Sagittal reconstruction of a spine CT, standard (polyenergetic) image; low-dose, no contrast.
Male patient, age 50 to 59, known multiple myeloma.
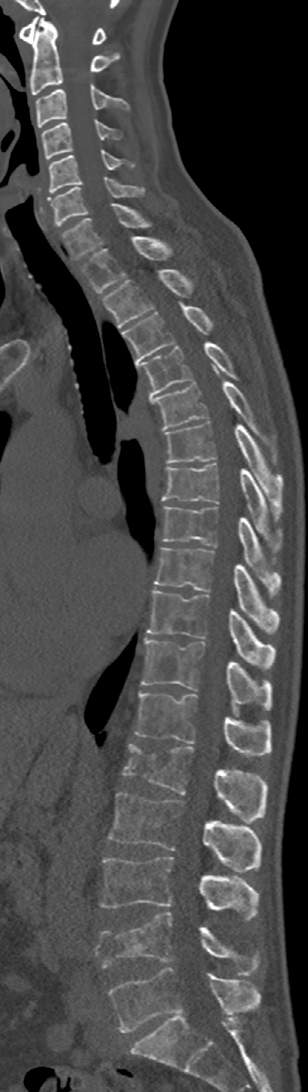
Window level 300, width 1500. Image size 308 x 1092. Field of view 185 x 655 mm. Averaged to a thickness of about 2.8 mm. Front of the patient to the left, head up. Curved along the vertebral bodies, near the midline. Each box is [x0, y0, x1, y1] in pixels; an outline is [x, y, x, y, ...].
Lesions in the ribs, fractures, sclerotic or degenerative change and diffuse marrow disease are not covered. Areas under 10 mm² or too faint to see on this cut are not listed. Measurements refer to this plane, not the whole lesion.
Vertebrae in view: C1 to L5.
Recorded lesions:
- 6 mm focal osteolytic lesion, at [59, 143, 65, 149].
- 13 mm focal osteolytic lesion, in 2 parts (size of the first), [89, 265, 107, 280] and [108, 261, 118, 272]; attenuation near 30 HU.
- 9 mm focal osteolytic lesion, at [136, 329, 147, 343]; attenuation near 60 HU.
- 9 mm focal osteolytic lesion, at [156, 334, 170, 343].
- 21 mm focal osteolytic lesion, at [149, 358, 181, 389]; attenuation near 80 HU.
- 15 mm focal osteolytic lesion, at [171, 434, 185, 457]; attenuation near 60 HU.
- 14 mm focal osteolytic lesion, at [246, 486, 258, 508]; attenuation near 50 HU.
- 12 mm focal osteolytic lesion, at [205, 511, 216, 529]; attenuation near 60 HU.
- 7 mm focal osteolytic lesion, at [158, 618, 162, 628].
- 24 mm focal osteolytic lesion, outline [200, 606, 205, 606, 207, 609, 207, 628, 204, 630, 201, 629, 195, 634, 191, 634, 190, 628, 188, 628, 187, 630, 178, 630, 173, 628, 173, 623, 177, 618, 181, 618, 188, 623, 194, 620, 196, 618, 194, 614, 197, 608]; attenuation near 60 HU.
- 15 mm focal osteolytic lesion, at [160, 655, 176, 679]; attenuation near 40 HU.
- 9 mm focal osteolytic lesion, at [170, 722, 181, 733].
- 13 mm focal osteolytic lesion, in 2 parts (size of the first), [131, 754, 151, 774] and [157, 755, 170, 767]; attenuation near 60 HU.
- 25 mm focal osteolytic lesion, outline [167, 809, 171, 813, 170, 817, 172, 819, 176, 819, 178, 825, 178, 841, 176, 846, 167, 844, 165, 841, 146, 841, 144, 839, 140, 839, 139, 833, 142, 824, 146, 824, 150, 830, 156, 830, 162, 824, 166, 823, 165, 812]; attenuation near 60 HU.
- 5 mm focal osteolytic lesion, at [223, 848, 231, 855].
- 15 mm focal osteolytic lesion, at [108, 885, 132, 903]; attenuation near 60 HU.
- 11 mm focal osteolytic lesion, at [151, 876, 164, 890]; attenuation near 50 HU.
- 16 mm focal osteolytic lesion, at [99, 935, 124, 956]; attenuation near 60 HU.
- 13 mm focal osteolytic lesion, in 2 parts (size of the first), [144, 943, 165, 956] and [156, 924, 168, 937]; attenuation near 100 HU.
- 14 mm focal osteolytic lesion, in 2 parts (size of the first), [165, 973, 178, 994] and [154, 982, 162, 991]; attenuation near 40 HU.